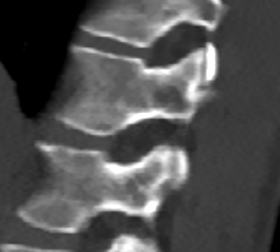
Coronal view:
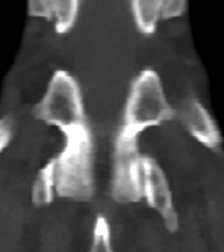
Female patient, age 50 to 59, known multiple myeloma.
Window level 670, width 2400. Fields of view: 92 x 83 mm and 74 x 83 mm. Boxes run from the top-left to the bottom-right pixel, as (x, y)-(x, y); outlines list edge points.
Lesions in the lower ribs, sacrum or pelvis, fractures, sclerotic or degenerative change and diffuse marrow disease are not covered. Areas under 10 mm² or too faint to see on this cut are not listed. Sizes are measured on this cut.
Spine CT, one level in sagittal and coronal reformats, virtual monoenergetic reconstruction at 40 keV; non-contrast, dual-layer spectral CT.
The pictures show the thoracic and lumbar spine.
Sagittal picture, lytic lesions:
[{"label": "focal lytic lesion", "size": "11 mm", "location": "outline (171, 88) (176, 90) (184, 101) (182, 108) (174, 108) (156, 100) (154, 93)"}]
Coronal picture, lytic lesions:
[{"label": "focal lytic lesion", "size": "9 mm", "location": "outline (58, 96) (63, 97) (67, 102) (67, 109) (70, 113) (67, 120) (50, 109)"},
{"label": "focal lytic lesion", "size": "6 mm", "location": "(142, 98)-(158, 112)"}]
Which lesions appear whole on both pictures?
Sagittal (154, 88)-(185, 108) matches coronal (50, 96)-(70, 120); AP 10 mm, transverse 7 mm, craniocaudal 8 mm.